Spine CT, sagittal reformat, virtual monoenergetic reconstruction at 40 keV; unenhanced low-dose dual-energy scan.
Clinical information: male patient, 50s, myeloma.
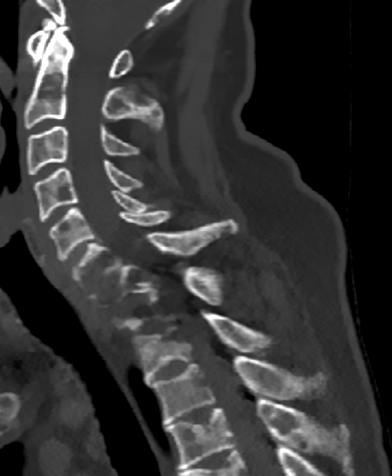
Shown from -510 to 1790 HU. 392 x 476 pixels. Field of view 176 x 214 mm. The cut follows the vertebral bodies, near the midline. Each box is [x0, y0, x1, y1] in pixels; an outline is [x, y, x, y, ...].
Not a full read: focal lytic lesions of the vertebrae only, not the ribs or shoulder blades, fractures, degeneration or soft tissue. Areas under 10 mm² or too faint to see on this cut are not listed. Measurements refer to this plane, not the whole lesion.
Vertebrae in view: C1 to T5.
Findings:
- Lytic lesion, 12 x 10 mm, outline [46, 75, 51, 75, 56, 82, 60, 83, 60, 97, 58, 99, 38, 97, 40, 87].
- Lytic lesion, 7 x 7 mm, at [57, 186, 71, 200].
- Lytic lesion, 6 x 4 mm, at [59, 222, 69, 232].
- Lytic lesion, 30 x 20 mm, seen as 3 separate areas, of which the first was measured, outline [103, 251, 112, 255, 112, 263, 104, 268, 103, 274, 115, 273, 118, 284, 125, 284, 131, 271, 140, 272, 141, 279, 135, 285, 136, 287, 122, 288, 119, 298, 123, 298, 128, 293, 142, 297, 128, 303, 121, 311, 118, 310, 117, 304, 106, 303, 101, 300, 100, 295, 89, 293, 83, 285, 82, 268], outline [151, 319, 165, 320, 168, 323, 164, 329, 166, 332, 175, 329, 181, 330, 182, 339, 180, 341, 162, 341, 163, 335, 146, 325, 146, 322] and [131, 303, 153, 317].
- Lytic lesion, 9 x 6 mm, at [190, 374, 209, 386].
- Lytic lesion, 8 x 6 mm, seen as 2 separate areas, of which the first was measured, [185, 445, 201, 458] and [183, 429, 195, 440].